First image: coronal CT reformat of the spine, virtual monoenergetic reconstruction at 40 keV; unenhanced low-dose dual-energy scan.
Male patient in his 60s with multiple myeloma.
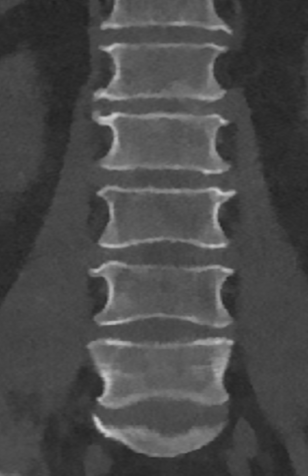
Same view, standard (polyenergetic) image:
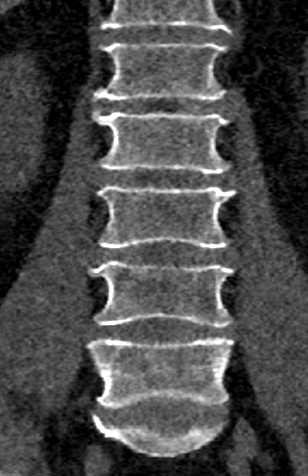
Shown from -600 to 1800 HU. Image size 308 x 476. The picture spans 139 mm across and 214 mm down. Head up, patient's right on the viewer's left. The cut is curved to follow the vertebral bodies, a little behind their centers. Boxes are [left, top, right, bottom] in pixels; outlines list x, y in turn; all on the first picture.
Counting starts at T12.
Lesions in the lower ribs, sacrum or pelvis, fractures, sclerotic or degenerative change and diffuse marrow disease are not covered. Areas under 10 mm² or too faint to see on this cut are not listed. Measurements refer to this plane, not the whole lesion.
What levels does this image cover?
Vertebrae in view: T12 to L5.
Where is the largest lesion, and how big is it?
- 1.6 x 0.9 cm osteolytic lesion, outline [188, 127, 196, 130, 203, 130, 196, 135, 205, 136, 208, 140, 201, 145, 191, 147, 184, 137, 172, 136, 186, 136].